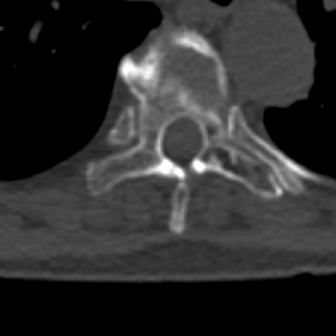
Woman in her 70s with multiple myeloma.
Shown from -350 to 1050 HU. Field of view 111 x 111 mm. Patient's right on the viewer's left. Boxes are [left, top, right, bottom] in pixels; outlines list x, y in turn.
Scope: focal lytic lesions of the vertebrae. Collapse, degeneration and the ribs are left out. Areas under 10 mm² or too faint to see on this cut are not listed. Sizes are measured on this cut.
Axial CT of the spine, zoomed in, standard (polyenergetic) image; low-dose technique without contrast.
Thoracic spine.
Vertebra: [87, 47, 281, 199].
Recorded lesions:
8 x 3 mm osteolytic lesion, at [217, 150, 233, 170].
Total: one osteolytic lesion.